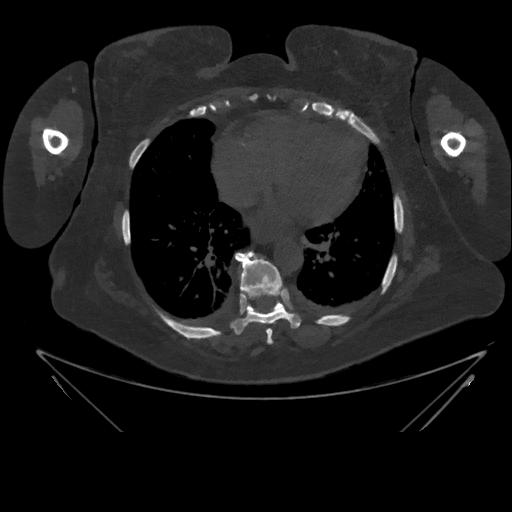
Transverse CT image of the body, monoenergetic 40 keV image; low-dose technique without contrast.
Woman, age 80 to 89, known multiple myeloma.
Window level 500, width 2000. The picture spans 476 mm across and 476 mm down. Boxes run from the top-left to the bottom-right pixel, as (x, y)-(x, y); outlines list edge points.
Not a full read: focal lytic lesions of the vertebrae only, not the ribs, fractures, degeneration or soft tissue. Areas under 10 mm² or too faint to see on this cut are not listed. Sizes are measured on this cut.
The slice lies in the thoracic spine.
Spine lesions on this image:
No lytic lesion is recorded on this cut.